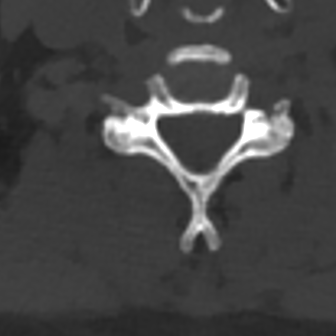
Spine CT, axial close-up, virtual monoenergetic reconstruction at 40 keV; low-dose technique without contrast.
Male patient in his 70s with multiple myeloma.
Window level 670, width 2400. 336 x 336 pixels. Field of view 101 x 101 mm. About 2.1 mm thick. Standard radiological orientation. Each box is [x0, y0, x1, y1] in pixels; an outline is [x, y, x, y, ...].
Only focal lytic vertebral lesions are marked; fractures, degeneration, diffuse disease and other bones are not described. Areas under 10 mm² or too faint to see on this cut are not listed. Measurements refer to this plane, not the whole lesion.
The slice lies in the cervical spine.
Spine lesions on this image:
No lytic lesion is recorded on this cut.